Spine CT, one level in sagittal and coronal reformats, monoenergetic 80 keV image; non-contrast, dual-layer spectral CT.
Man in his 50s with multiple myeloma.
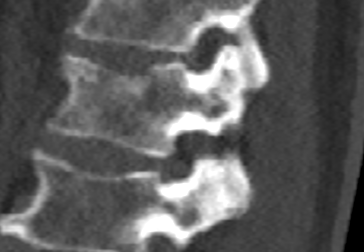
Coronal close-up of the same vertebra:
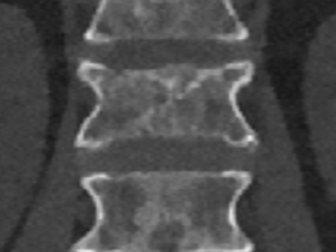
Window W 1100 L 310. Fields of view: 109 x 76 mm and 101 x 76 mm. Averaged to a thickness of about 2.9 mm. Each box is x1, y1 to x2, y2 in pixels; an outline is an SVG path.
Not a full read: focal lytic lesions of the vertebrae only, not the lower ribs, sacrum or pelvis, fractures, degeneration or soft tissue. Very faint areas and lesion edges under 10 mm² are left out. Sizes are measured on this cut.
Thoracic and lumbar spine.
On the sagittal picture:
Partly shown focal lytic lesion, outline M144 0L191 1L185 4L181 1H171L169 13L172 19L151 21L143 9Z. 4 x 4 mm focal lytic lesion, at x1=55 y1=114 x2=68 y2=127. Focal lytic lesion, 10 x 7 mm, in 2 parts (size of the first), outline M155 80L163 84L164 89L160 92V98L167 105L153 113L143 104L145 93Z and outline M117 106L124 107L122 116L126 123L137 125L130 134L125 135L120 129L111 128L112 124L107 122L104 116L105 108L112 110Z. Partly shown focal lytic lesion, outline M63 176L71 178L65 194L77 199V208L91 204L89 182L127 180L135 183L138 193L153 197L143 212L123 219L111 233L114 242L130 246L131 251L102 249L92 241L74 245L66 242L65 233L58 230L37 234L32 227L34 217L55 194L50 189Z.
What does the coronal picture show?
Focal lytic lesion, partly shown, outline M195 0H222L225 7L221 12L231 16L235 24L231 31L224 32L222 22L212 18L217 11L199 6Z. Focal lytic lesion, 15 x 7 mm, outline M118 108L132 113L123 128H115L112 122H108L99 126L96 135L87 133L90 126L98 120L100 112Z. 8 x 6 mm focal lytic lesion, at x1=206 y1=99 x2=228 y2=120. Focal lytic lesion, 19 x 13 mm, in 2 parts (size of the first), outline M210 177L217 181L229 177L235 182L232 186L234 190L231 200L220 210L231 226L228 235L221 240L206 227L194 226L191 220V204L199 191L198 186Z and outline M105 181H124L136 190V206L130 219L138 228L132 232H113L117 236L113 248H104L99 240V230L108 220L103 206L105 194L96 187Z. Partly shown focal lytic lesion, outline M156 231L180 232L182 235L175 238L177 251H160L151 244L152 235Z.